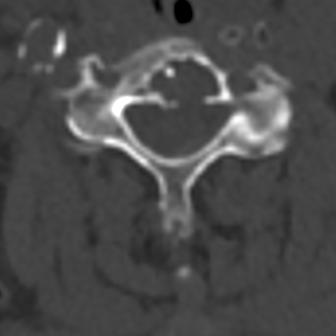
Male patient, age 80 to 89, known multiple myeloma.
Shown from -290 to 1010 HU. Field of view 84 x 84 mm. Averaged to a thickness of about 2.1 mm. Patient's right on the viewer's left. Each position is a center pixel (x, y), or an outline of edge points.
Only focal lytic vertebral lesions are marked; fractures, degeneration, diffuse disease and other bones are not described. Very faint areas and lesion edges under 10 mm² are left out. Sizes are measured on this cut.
Axial CT slice, enlarged on the vertebra, conventional image; low-dose, no contrast.
Cervical spine.
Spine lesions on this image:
[{"label": "focal osteolytic lesion", "size": "17 x 11 mm", "location": "center (184, 82)"}]